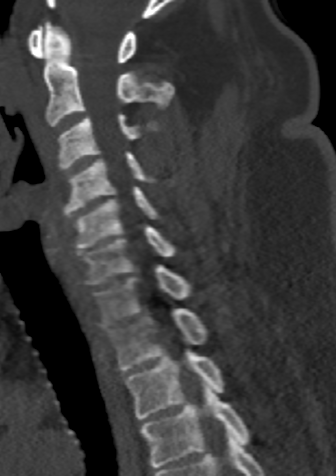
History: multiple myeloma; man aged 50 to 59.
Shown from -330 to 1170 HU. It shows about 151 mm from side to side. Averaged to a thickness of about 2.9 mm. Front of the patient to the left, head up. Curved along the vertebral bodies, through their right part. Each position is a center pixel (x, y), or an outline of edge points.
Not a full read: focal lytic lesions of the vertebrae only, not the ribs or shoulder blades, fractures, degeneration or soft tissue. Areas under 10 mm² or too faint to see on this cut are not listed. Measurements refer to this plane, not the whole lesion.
Spine CT, sagittal reformat, standard (polyenergetic) image; non-contrast, dual-layer spectral CT.
Levels shown: C1 to T4.
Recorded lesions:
No lytic lesion is recorded on this cut.